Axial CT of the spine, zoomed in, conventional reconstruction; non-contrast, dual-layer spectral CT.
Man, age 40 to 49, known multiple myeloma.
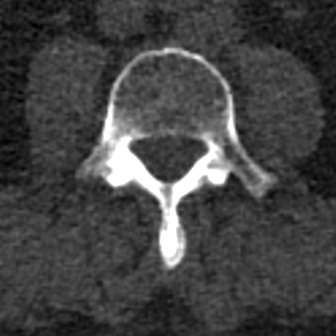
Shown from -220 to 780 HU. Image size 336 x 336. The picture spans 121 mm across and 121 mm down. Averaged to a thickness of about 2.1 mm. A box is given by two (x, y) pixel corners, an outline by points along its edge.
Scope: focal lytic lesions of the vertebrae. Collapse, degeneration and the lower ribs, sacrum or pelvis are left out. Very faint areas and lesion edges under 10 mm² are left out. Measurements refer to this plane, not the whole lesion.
Lumbar spine.
The vertebra's cross-section is at (78, 48)-(272, 269).
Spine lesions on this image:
No lytic lesion was outlined on this cut.